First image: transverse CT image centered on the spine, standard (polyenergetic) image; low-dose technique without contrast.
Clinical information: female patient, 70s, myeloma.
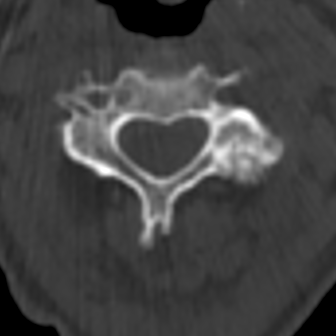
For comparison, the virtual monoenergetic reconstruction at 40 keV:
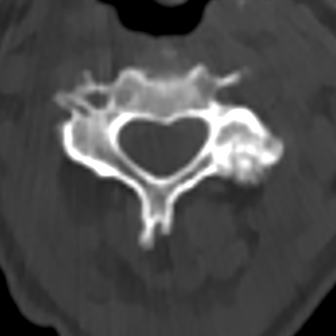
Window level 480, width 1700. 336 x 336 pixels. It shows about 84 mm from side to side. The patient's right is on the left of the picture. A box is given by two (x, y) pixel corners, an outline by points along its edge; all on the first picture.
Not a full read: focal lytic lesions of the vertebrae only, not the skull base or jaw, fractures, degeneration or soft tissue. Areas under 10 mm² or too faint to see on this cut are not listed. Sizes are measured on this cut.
Region: cervical spine.
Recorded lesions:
No lytic lesion is recorded on this cut.